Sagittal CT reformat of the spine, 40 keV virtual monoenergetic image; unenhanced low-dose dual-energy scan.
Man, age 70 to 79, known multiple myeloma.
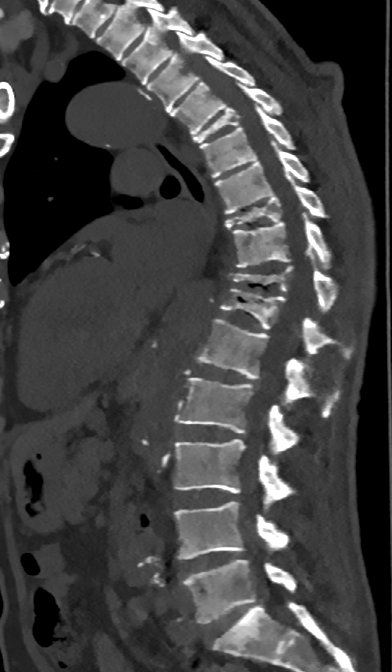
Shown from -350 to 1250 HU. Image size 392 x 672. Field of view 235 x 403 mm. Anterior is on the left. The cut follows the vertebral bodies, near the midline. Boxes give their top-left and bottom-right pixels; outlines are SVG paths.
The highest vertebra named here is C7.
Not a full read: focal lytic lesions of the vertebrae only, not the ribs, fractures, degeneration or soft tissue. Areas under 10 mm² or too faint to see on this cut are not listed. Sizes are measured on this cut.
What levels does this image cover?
Vertebrae in view: C7 to L5.
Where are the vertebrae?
C7: x1=49 y1=0 x2=80 y2=20; T1: x1=66 y1=0 x2=115 y2=37; T2: x1=97 y1=0 x2=163 y2=59; T3: x1=122 y1=8 x2=192 y2=84; T4: x1=148 y1=33 x2=223 y2=112; T5: x1=171 y1=57 x2=254 y2=134; T6: x1=193 y1=85 x2=282 y2=142; T7: x1=200 y1=108 x2=295 y2=176; T8: x1=215 y1=143 x2=308 y2=213; T9: x1=226 y1=187 x2=324 y2=226; T10: x1=233 y1=221 x2=331 y2=266; T11: x1=234 y1=251 x2=336 y2=311; T12: x1=221 y1=290 x2=350 y2=355; L1: x1=198 y1=319 x2=337 y2=416; L2: x1=175 y1=377 x2=296 y2=451; L3: x1=175 y1=440 x2=290 y2=505; L4: x1=175 y1=502 x2=287 y2=558; L5: x1=184 y1=560 x2=295 y2=622
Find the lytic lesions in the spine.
Focal osteolytic lesion, 5 x 3 mm, at x1=127 y1=64 x2=135 y2=68.
Focal osteolytic lesion, 8 x 4 mm, at x1=183 y1=117 x2=194 y2=124.
Focal osteolytic lesion, 8 x 4 mm, at x1=242 y1=235 x2=251 y2=245.